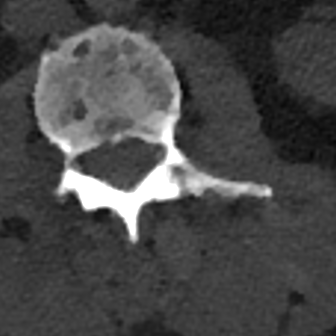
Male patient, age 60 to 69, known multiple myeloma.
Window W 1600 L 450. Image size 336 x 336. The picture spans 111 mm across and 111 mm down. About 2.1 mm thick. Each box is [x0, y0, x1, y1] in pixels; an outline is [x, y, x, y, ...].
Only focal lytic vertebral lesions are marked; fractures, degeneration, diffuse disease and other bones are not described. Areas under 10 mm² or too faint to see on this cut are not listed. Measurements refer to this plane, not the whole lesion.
Transverse CT image centered on the spine, monoenergetic 40 keV image; unenhanced low-dose dual-energy scan.
Region: lumbar spine.
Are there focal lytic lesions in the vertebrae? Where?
6 x 4 mm focal osteolytic lesion, at [73, 40, 87, 56]. Focal osteolytic lesion, 7 x 5 mm, at [73, 100, 87, 120].
Total: two focal osteolytic lesions.